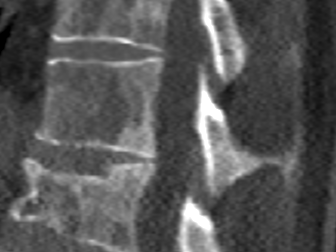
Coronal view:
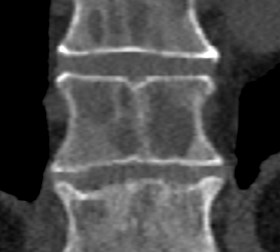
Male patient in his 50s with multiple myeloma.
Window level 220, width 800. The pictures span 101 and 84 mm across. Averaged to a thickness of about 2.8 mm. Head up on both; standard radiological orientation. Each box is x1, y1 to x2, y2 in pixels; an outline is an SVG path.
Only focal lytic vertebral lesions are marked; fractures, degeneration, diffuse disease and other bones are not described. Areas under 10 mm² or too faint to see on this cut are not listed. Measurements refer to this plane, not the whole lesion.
Two enlarged CT reformats of a vertebra, sagittal then coronal, monoenergetic 80 keV image; low-dose technique without contrast.
The pictures show the thoracic and lumbar spine.
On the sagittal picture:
Lytic lesion, partly visible, outline M89 0H105L102 11L92 22L95 28L86 34L72 32L67 26L73 21L79 25L82 20H91L94 17L92 13L81 11L82 2Z.
Lytic lesion, 22 x 11 mm, outline M113 72L117 73V90L127 100V120L114 142L109 143L99 137H82L85 122L89 117L98 115L103 107V93Z.
Lytic lesion, 10 x 4 mm, seen as 3 separate areas, of which the first was measured, x1=20 y1=197 x2=49 y2=214, x1=38 y1=180 x2=52 y2=195 and x1=63 y1=196 x2=77 y2=208.
Lytic lesion, 8 x 6 mm, at x1=112 y1=222 x2=130 y2=248.
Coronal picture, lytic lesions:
- Lytic lesion, partly visible, seen as 3 separate areas, x1=128 y1=0 x2=145 y2=43, x1=88 y1=10 x2=102 y2=41 and x1=110 y1=9 x2=121 y2=34.
- Lytic lesion, 5 x 3 mm, at x1=152 y1=39 x2=167 y2=49.
- Lytic lesion, partly visible, at x1=177 y1=0 x2=186 y2=15.
- Lytic lesion, 10 x 8 mm, seen as 2 separate areas, of which the first was measured, x1=110 y1=121 x2=139 y2=155 and x1=119 y1=88 x2=130 y2=106.
- Lytic lesion, 21 x 15 mm, at x1=144 y1=89 x2=193 y2=158.
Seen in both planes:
The lesion at x1=82 y1=72 x2=127 y2=143 (sagittal) is the one at x1=144 y1=89 x2=193 y2=158 (coronal): 14 mm front to back, 15 mm side to side, 21 mm tall.